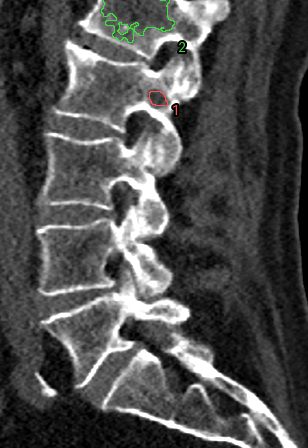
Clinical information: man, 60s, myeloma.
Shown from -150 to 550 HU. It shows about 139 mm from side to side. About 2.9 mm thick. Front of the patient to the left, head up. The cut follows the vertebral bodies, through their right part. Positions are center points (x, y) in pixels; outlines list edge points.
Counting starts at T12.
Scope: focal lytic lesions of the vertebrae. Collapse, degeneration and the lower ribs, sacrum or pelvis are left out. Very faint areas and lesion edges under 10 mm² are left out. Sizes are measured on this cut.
Sagittal reconstruction of a spine CT, conventional image; low-dose technique without contrast.
Levels shown: T12 to L5.
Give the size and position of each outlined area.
1. Focal osteolytic lesion, 9 mm, at center (158, 98).
2. Partly visible focal osteolytic lesion, outline (104, 0) (168, 0) (165, 5) (166, 17) (173, 23) (170, 28) (164, 30) (163, 26) (159, 28) (146, 26) (140, 34) (135, 30) (139, 25) (137, 21) (129, 26) (119, 21) (116, 31) (120, 35) (127, 33) (129, 29) (132, 30) (131, 41) (125, 36) (119, 39) (113, 35) (115, 26) (106, 23) (116, 21) (117, 17) (112, 12) (104, 15) (102, 11); about 40 HU inside.